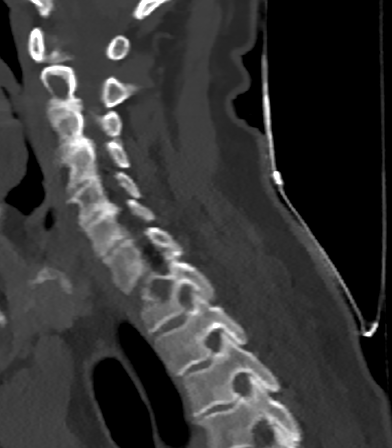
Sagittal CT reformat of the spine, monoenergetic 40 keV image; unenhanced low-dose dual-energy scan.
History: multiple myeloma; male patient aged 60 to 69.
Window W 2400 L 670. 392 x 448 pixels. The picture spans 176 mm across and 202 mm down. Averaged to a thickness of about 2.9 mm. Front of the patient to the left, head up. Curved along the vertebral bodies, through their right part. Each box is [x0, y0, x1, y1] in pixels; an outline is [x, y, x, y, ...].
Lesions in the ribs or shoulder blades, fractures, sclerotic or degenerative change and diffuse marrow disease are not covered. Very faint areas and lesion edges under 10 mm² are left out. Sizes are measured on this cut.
The image shows C1 to T5.
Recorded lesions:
Focal osteolytic lesion, 1.2 x 0.7 cm, at [48, 75, 67, 98]. 0.6 x 0.5 cm focal osteolytic lesion, at [79, 190, 90, 202]. 1.1 x 0.9 cm focal osteolytic lesion, at [150, 280, 172, 302].
Summary: three focal osteolytic lesions.